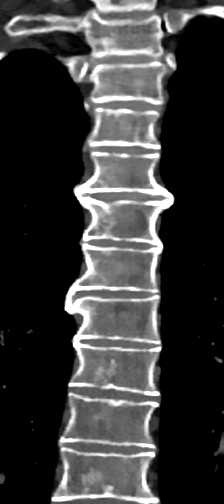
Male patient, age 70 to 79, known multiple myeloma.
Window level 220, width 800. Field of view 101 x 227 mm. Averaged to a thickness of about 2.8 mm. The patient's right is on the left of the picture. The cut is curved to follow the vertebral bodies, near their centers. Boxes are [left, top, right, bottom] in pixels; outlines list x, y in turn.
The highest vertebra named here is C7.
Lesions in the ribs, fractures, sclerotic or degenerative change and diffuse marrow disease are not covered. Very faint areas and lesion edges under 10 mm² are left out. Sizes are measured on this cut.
Coronal CT reformat of the spine, monoenergetic 40 keV image; unenhanced low-dose dual-energy scan.
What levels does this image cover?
Levels shown: C7 to T10.
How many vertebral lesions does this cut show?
One lytic lesion.
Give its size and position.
- Lytic lesion, 0.8 x 0.6 cm, at [68, 475, 81, 492].